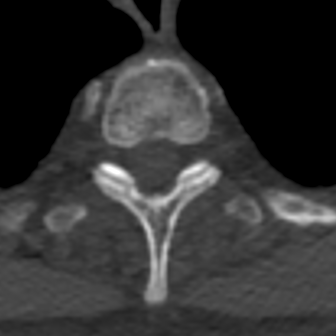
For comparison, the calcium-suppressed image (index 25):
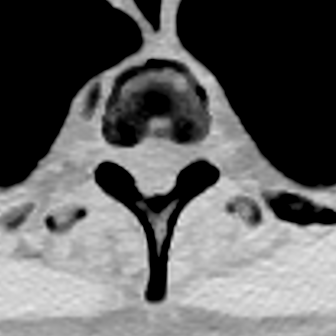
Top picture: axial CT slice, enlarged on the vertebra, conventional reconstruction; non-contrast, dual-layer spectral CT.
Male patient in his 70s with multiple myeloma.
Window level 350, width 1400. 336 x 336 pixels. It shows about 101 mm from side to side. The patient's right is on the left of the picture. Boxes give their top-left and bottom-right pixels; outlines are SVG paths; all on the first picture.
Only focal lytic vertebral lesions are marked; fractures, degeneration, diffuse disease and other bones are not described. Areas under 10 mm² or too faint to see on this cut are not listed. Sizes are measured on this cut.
Thoracic spine.
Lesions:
No lytic lesion was outlined on this cut.